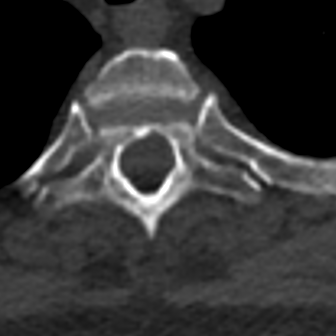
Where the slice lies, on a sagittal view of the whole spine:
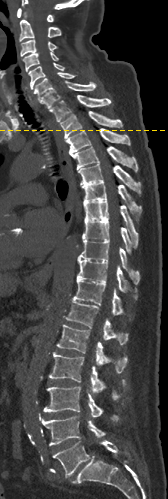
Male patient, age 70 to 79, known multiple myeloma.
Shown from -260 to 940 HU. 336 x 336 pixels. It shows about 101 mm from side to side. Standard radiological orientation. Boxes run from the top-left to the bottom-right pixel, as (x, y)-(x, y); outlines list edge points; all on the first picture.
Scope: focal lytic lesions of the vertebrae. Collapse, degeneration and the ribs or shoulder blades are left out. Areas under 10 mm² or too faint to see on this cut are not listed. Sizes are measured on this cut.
Top picture: axial CT of the spine, zoomed in, standard (polyenergetic) image; unenhanced low-dose dual-energy scan.
The slice cuts parts of T2 and T3.
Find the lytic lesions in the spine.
No focal lytic lesion is marked on this image.